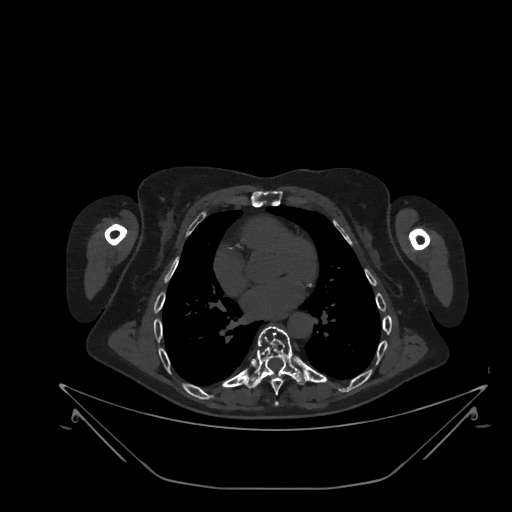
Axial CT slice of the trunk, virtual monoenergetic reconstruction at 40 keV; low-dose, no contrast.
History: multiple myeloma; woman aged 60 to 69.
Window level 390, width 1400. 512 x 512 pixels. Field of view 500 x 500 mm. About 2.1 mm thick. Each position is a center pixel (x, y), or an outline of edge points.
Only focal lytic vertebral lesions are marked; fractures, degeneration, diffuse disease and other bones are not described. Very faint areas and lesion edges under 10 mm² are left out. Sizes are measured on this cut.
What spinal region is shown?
Thoracic spine.
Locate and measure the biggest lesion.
Focal lytic lesion, 31 x 24 mm, seen as 4 separate areas, of which the first was measured, outline (269, 329) (275, 329) (286, 337) (288, 346) (287, 353) (285, 353) (283, 350) (285, 344) (280, 339) (275, 337) (275, 335) (277, 334) (275, 331) (271, 333) (272, 339) (270, 341) (265, 335) (263, 337) (265, 341) (271, 346) (267, 346) (260, 352) (258, 347) (262, 345) (261, 337), center (278, 345), center (274, 351) and center (264, 354).